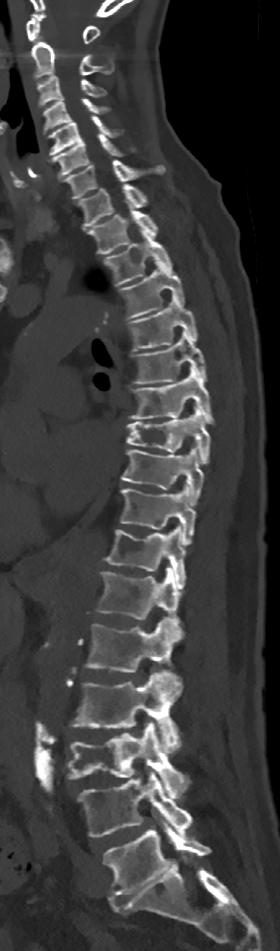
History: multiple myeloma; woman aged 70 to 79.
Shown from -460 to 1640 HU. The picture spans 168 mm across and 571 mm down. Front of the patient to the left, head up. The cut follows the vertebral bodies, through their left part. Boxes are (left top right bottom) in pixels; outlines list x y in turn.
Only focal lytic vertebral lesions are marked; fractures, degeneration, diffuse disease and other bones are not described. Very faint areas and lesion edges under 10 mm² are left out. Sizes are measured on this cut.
Sagittal CT reformat of the spine, virtual monoenergetic reconstruction at 40 keV; low-dose, no contrast.
Vertebrae in view: C1 to L5.
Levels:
C1: (27 14 99 43); C2: (30 42 114 77); C3: (36 76 105 105); C4: (43 98 109 130); C5: (48 115 122 154); C6: (51 134 122 177); C7: (64 160 162 198); T1: (77 184 146 227); T2: (88 210 157 253); T3: (104 233 172 285); T4: (121 263 184 316); T5: (129 298 197 350); T6: (136 332 206 383); T7: (133 368 213 423); T8: (126 407 210 463); T9: (121 449 203 503); T10: (120 487 195 544); T11: (105 527 185 588); T12: (95 568 182 635); L1: (85 618 178 671); L2: (72 672 180 751); L3: (68 723 187 798); L4: (79 773 192 836); L5: (103 823 210 893)
Findings:
| Finding | Size | Location |
|---|---|---|
| osteolytic lesion | 7 x 3 mm | (59 129 66 139) |
| osteolytic lesion | 5 x 3 mm | (120 264 124 271) |
| osteolytic lesion | 10 x 7 mm | (130 248 141 263) |
| osteolytic lesion | 6 x 3 mm | (149 362 158 367) |
| osteolytic lesion | 6 x 3 mm | (175 350 180 359) |
| osteolytic lesion | 6 x 4 mm | (144 406 150 414) |
| osteolytic lesion | 7 x 4 mm | (152 392 159 403) |
| osteolytic lesion | 18 x 10 mm | (138 428 165 444) |
| osteolytic lesion | 6 x 5 mm | (141 461 149 468) |
| osteolytic lesion | 5 x 3 mm | (131 503 136 509) |
| osteolytic lesion | 5 x 3 mm | (154 520 161 525) |
| osteolytic lesion | 16 x 12 mm | (118 536 143 557) |
| osteolytic lesion | 10 x 6 mm | (126 585 140 597) |
| osteolytic lesion | 25 x 13 mm | in 3 parts (size of the first), (74 747 114 768), (131 744 137 752) and (87 742 103 744) |
| osteolytic lesion | 11 x 10 mm | (91 793 107 809) |